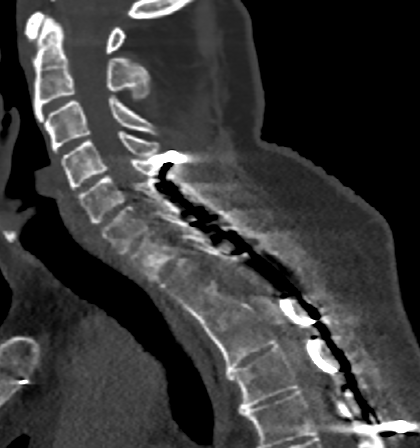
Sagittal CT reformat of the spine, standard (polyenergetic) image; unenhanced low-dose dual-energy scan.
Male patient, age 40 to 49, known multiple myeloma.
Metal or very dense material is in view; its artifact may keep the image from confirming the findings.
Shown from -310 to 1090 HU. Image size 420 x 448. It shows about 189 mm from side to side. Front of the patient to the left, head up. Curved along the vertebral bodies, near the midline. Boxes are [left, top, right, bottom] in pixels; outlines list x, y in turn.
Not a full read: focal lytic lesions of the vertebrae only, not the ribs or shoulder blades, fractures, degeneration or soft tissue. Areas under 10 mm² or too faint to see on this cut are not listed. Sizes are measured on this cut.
Levels shown: C1 to T6.
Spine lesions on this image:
5 mm osteolytic lesion, at [104, 187, 112, 195].
Total: one osteolytic lesion.